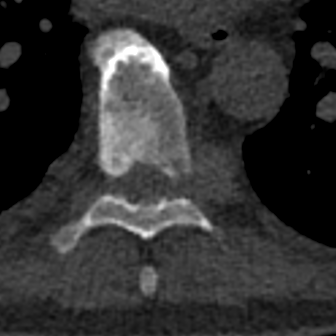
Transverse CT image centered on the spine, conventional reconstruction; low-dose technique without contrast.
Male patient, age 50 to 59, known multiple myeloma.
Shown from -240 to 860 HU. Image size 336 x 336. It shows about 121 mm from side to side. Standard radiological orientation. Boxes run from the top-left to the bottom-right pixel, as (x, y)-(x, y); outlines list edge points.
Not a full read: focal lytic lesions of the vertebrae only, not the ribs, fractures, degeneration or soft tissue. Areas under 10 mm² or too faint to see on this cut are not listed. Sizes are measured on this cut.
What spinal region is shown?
The slice lies in the thoracic spine.
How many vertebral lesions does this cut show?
One focal lytic lesion.
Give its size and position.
6 mm focal lytic lesion, at (172, 158)-(183, 174).